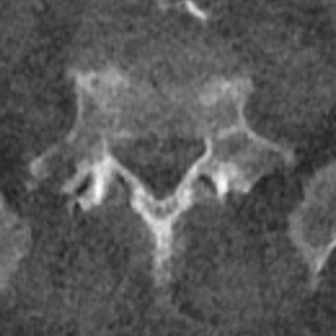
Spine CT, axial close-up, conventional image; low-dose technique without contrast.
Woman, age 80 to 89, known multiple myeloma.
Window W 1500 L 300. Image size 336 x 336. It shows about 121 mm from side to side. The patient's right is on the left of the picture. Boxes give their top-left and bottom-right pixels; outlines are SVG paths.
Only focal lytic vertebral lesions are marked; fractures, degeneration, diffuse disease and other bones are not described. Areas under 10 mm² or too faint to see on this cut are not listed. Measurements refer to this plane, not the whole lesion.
Lumbar spine.
The slice passes through L5.
L5 lies at x1=31 y1=68 x2=293 y2=282.
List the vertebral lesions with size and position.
Focal osteolytic lesion, 12 x 10 mm, at x1=47 y1=154 x2=74 y2=183.
In all, one focal osteolytic lesion on this image.